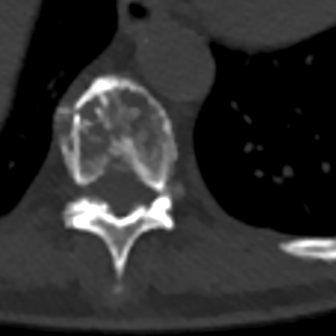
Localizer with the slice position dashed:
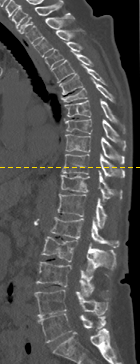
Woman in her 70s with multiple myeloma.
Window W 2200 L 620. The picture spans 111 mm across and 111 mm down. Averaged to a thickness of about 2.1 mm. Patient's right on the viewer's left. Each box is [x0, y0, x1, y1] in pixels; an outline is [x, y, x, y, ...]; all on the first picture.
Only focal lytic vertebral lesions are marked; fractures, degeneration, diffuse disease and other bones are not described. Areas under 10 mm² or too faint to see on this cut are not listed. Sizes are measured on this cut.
Top picture: transverse CT image centered on the spine, monoenergetic 40 keV image; unenhanced low-dose dual-energy scan.
This is T10.
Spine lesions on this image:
| Label | Size on this cut | Position |
|---|---|---|
| osteolytic lesion | 21 mm | seen as 2 separate areas, of which the first was measured, outline [92, 99, 99, 100, 99, 105, 94, 108, 97, 120, 106, 130, 118, 128, 120, 132, 109, 140, 105, 153, 98, 154, 91, 160, 85, 160, 80, 156, 80, 133, 86, 134, 91, 123, 81, 116, 80, 111, 83, 105] and outline [122, 90, 143, 96, 152, 111, 149, 118, 137, 130, 134, 130, 130, 124, 138, 118, 139, 109, 121, 102, 118, 94] |